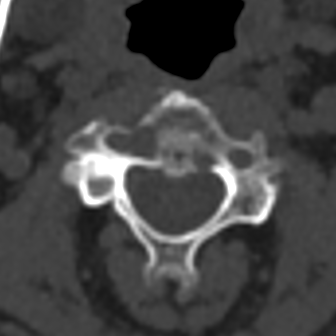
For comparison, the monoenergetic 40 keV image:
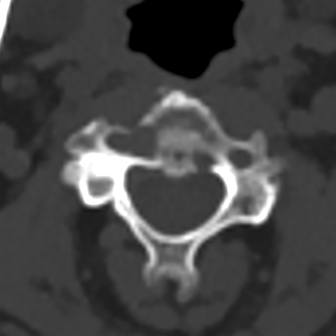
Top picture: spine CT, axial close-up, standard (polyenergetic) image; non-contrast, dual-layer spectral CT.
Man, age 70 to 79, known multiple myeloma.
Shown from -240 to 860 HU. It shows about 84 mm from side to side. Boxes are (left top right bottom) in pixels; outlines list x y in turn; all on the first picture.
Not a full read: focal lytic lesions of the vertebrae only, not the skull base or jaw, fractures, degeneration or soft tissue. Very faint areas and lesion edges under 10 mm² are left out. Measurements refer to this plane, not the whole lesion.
Cervical spine.
Level: C3.
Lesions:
[{"label": "lytic lesion", "size": "10 x 8 mm", "location": "(123 126 157 156)"},
{"label": "lytic lesion", "size": "5 x 4 mm", "location": "(193 153 211 172)"}]